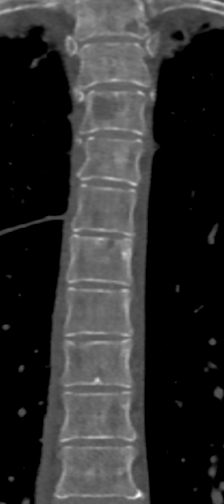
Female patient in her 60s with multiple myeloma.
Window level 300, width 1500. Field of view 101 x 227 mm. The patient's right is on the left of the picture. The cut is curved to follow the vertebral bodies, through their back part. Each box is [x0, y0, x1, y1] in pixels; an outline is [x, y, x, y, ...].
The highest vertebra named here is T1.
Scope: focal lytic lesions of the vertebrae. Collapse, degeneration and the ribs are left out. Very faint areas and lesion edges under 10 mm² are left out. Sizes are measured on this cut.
Coronal CT reformat of the spine, conventional image; low-dose technique without contrast.
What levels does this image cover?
Levels shown: T1 to T10.
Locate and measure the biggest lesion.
Lytic lesion, 1.3 x 1.0 cm, at [92, 96, 120, 118].
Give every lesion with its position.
Lytic lesion, 0.6 x 0.5 cm, at [125, 20, 137, 31].
Lytic lesion, 1.3 x 1.0 cm, at [92, 96, 120, 118].
Lytic lesion, 0.6 x 0.3 cm, at [92, 212, 98, 224].
Lytic lesion, 0.9 x 0.5 cm, at [71, 349, 81, 368].
Lytic lesion, 0.5 x 0.4 cm, at [110, 404, 120, 413].